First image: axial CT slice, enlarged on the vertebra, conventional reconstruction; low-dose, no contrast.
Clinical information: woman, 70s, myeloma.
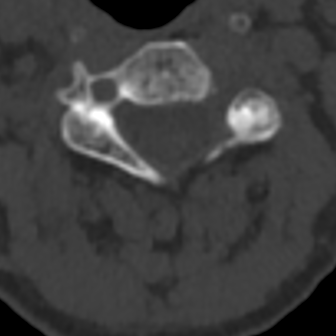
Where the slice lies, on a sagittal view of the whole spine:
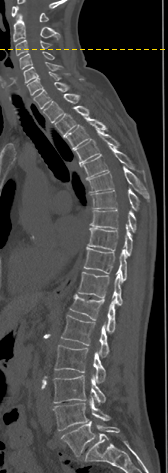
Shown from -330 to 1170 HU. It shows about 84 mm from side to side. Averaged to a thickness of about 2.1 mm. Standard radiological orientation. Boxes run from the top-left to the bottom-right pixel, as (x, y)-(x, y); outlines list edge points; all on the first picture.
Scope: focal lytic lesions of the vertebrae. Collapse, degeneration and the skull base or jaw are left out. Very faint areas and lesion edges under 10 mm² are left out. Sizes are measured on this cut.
Levels in the slice: C3 and C4.
The vertebra's cross-section is at (57, 42)-(276, 183).
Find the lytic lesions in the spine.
No focal lytic lesion is marked on this image.